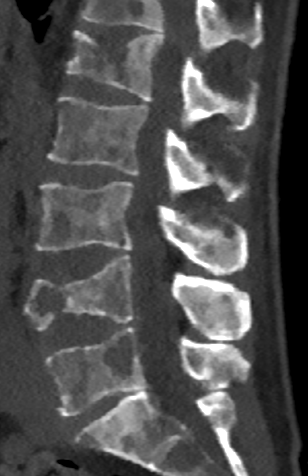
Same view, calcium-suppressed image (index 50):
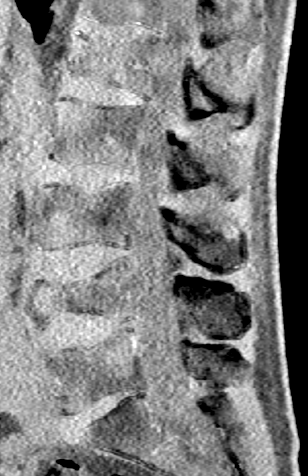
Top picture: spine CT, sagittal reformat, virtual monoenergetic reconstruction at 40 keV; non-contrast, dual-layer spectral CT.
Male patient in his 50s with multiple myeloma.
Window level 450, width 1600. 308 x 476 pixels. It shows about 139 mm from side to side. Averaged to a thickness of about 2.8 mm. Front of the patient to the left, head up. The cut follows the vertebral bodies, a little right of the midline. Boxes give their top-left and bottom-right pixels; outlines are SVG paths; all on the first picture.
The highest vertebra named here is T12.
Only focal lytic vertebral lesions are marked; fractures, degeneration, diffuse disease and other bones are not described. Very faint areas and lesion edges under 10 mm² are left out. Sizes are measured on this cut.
Levels shown: T12 to L5.
Findings:
| Finding | Size | Location |
|---|---|---|
| lytic lesion | partly shown | x1=128 y1=0 x2=142 y2=15 |
| lytic lesion | 24 mm | outline M94 48L125 49V60L121 65L123 70L129 75V87L114 79L116 77V64L114 62L108 63L106 56L94 54Z |
| lytic lesion | 8 mm | x1=104 y1=146 x2=117 y2=160 |
| lytic lesion | 16 mm | x1=50 y1=211 x2=70 y2=245 |
| lytic lesion | 6 mm | x1=225 y1=225 x2=234 y2=236 |
| lytic lesion | 14 mm | x1=36 y1=287 x2=64 y2=315 |
| lytic lesion | 20 mm | x1=97 y1=272 x2=125 y2=315 |
| lytic lesion | 5 mm | x1=72 y1=385 x2=82 y2=395 |
| lytic lesion | 19 mm | x1=104 y1=336 x2=131 y2=378 |